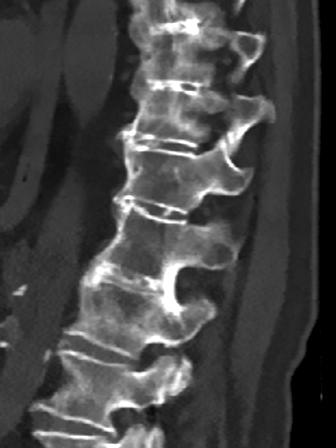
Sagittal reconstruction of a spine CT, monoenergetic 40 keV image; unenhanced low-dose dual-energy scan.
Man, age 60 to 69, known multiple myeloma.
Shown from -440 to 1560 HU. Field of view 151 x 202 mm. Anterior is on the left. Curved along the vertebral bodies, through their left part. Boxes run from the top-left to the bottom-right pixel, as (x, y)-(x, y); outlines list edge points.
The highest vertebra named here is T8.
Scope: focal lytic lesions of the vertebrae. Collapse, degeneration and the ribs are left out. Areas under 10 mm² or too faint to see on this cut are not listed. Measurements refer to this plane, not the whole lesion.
Levels shown: T8 to L3.
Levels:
T8: (129, 0)-(243, 32); T9: (134, 27)-(263, 86); T10: (121, 85)-(274, 151); T11: (114, 137)-(252, 213); T12: (91, 204)-(241, 290); L1: (65, 276)-(215, 396); L2: (33, 349)-(175, 447); L3: (34, 424)-(145, 447)
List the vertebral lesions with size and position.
[{"label": "lytic lesion", "size": "partly visible", "location": "(147, 0)-(163, 20)"},
{"label": "lytic lesion", "size": "15 mm", "location": "(153, 35)-(174, 65)"},
{"label": "lytic lesion", "size": "11 mm", "location": "(149, 92)-(167, 110)"},
{"label": "lytic lesion", "size": "23 mm", "location": "seen as 2 separate areas, of which the first was measured, (143, 153)-(178, 199) and (182, 173)-(189, 182)"},
{"label": "lytic lesion", "size": "26 mm", "location": "outline (138, 220) (145, 222) (151, 220) (156, 224) (163, 224) (163, 242) (160, 242) (160, 234) (157, 231) (149, 229) (139, 233) (155, 259) (152, 265) (152, 269) (156, 272) (155, 274) (140, 273) (125, 265) (127, 253) (132, 246) (134, 236) (138, 233)"},
{"label": "lytic lesion", "size": "16 mm", "location": "outline (113, 288) (119, 288) (120, 291) (125, 293) (137, 294) (143, 299) (144, 303) (139, 303) (135, 310) (130, 312) (127, 316) (125, 313) (129, 308) (124, 305) (119, 305) (112, 292)"}]